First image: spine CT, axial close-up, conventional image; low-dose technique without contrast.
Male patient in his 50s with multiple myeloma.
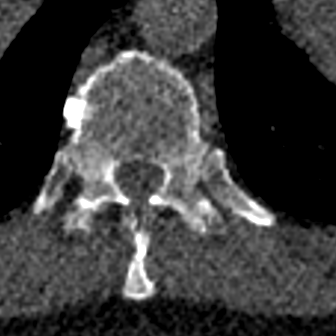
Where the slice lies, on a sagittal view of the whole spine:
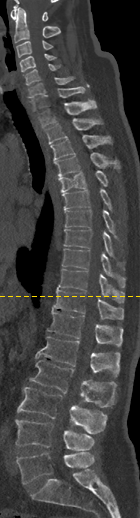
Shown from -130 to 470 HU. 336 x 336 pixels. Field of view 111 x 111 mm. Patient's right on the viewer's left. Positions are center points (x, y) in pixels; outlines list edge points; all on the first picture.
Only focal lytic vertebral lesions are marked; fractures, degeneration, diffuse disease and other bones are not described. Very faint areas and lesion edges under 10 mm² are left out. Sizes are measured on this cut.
The slice cuts parts of T10 and T11.
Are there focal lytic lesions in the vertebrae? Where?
No lytic lesion is recorded on this cut.